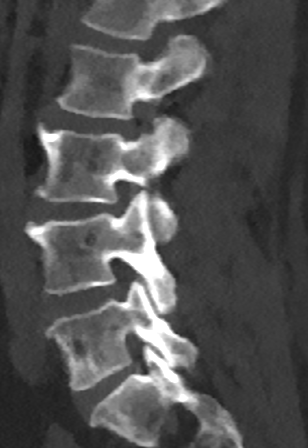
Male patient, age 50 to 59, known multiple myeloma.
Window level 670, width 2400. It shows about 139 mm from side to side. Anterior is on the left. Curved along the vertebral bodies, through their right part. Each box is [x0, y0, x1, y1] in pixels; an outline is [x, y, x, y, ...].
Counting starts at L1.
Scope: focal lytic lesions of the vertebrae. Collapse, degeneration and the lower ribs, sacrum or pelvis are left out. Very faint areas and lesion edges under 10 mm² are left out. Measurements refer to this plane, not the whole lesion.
Sagittal CT reformat of the spine, virtual monoenergetic reconstruction at 40 keV; unenhanced low-dose dual-energy scan.
The image shows L1 to L5.
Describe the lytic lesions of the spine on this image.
Focal lytic lesion, 11 x 5 mm, at [98, 78, 120, 89]. 12 x 5 mm focal lytic lesion, at [61, 154, 72, 180]. 12 x 5 mm focal lytic lesion, at [86, 146, 99, 171]. 6 x 5 mm focal lytic lesion, in 2 parts (size of the first), [84, 234, 94, 245] and [73, 249, 83, 255]. Focal lytic lesion, 8 x 4 mm, at [73, 340, 83, 355].
In all, five focal lytic lesions on this image.